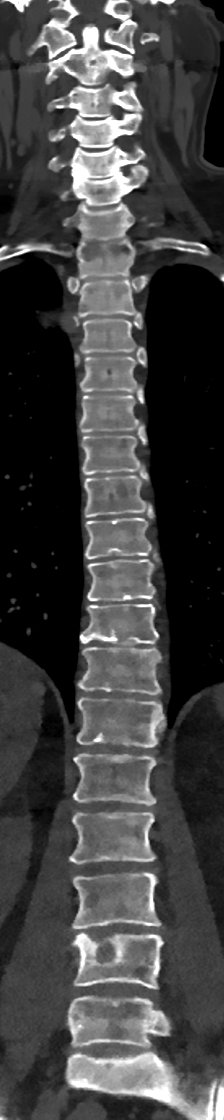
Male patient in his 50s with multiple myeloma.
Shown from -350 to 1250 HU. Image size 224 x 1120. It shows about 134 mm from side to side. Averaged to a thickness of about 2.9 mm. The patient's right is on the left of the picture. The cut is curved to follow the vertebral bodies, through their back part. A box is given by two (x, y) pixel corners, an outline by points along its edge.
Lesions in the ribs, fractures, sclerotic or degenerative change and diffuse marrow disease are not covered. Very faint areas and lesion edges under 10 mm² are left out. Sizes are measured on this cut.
Coronal reconstruction of a spine CT, monoenergetic 40 keV image; unenhanced low-dose dual-energy scan.
The image shows C1 to L5.
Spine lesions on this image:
14 mm focal osteolytic lesion, at (65, 60)-(85, 72). 14 mm focal osteolytic lesion, in 2 parts (size of the first), (81, 241)-(101, 260) and (109, 245)-(129, 254). Focal osteolytic lesion, 6 mm, at (109, 494)-(113, 502). 9 mm focal osteolytic lesion, at (117, 483)-(127, 497). Focal osteolytic lesion, 4 mm, at (130, 488)-(136, 493). 9 mm focal osteolytic lesion, at (85, 893)-(98, 905). Focal osteolytic lesion, 12 mm, at (121, 1003)-(139, 1017).
In all, seven focal osteolytic lesions on this image.